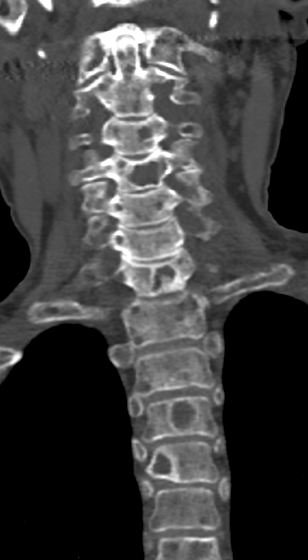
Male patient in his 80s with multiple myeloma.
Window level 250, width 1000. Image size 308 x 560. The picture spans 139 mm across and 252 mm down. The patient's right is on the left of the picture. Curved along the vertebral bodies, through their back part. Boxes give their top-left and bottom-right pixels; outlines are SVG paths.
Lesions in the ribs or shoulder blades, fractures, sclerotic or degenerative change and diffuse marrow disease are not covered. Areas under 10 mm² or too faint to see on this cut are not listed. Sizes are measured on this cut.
Coronal CT reformat of the spine, conventional image; non-contrast, dual-layer spectral CT.
Levels shown: C1 to T6.
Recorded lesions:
| Label | Size on this cut | Position |
|---|---|---|
| osteolytic lesion | 9 x 4 mm | x1=89 y1=49 x2=100 y2=67 |
| osteolytic lesion | 6 x 5 mm | x1=164 y1=80 x2=174 y2=92 |
| osteolytic lesion | 8 x 6 mm | x1=138 y1=127 x2=150 y2=142 |
| osteolytic lesion | 18 x 10 mm, mean about 70 HU | x1=129 y1=158 x2=165 y2=185 |
| osteolytic lesion | 12 x 7 mm, mean about 50 HU | x1=153 y1=267 x2=174 y2=289 |
| osteolytic lesion | 6 x 4 mm | x1=188 y1=296 x2=196 y2=308 |
| osteolytic lesion | 5 x 3 mm | x1=140 y1=383 x2=150 y2=390 |
| osteolytic lesion | 12 x 11 mm, mean about 50 HU | x1=171 y1=402 x2=195 y2=428 |
| osteolytic lesion | 10 x 8 mm, mean about 40 HU | x1=153 y1=455 x2=170 y2=473 |
| osteolytic lesion | partly shown, mean about 80 HU | x1=188 y1=542 x2=210 y2=559 |